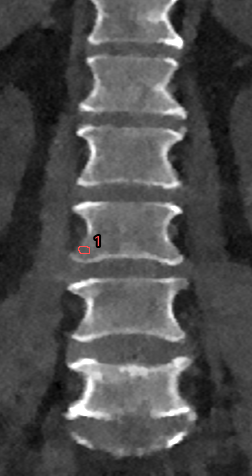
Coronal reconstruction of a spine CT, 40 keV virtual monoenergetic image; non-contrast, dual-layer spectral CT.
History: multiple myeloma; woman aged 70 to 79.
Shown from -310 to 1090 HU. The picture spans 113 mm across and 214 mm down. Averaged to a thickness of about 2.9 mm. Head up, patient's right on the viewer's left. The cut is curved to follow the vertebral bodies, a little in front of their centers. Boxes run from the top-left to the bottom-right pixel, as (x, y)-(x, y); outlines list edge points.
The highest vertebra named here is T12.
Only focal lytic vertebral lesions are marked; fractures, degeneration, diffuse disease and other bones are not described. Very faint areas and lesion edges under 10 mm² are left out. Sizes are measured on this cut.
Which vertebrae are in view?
Levels shown: T12 to L5.
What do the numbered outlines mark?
1. Focal lytic lesion, 5 by 2 mm, at (79, 247)-(88, 252).